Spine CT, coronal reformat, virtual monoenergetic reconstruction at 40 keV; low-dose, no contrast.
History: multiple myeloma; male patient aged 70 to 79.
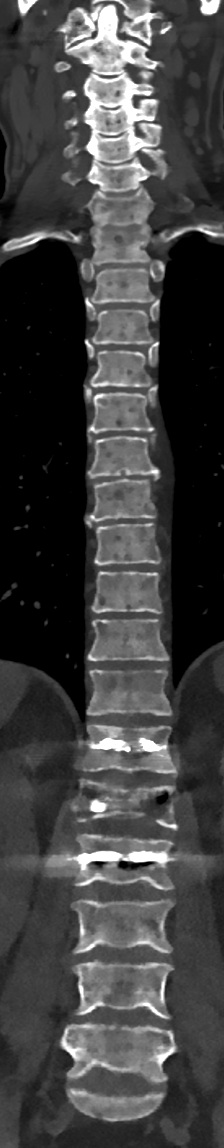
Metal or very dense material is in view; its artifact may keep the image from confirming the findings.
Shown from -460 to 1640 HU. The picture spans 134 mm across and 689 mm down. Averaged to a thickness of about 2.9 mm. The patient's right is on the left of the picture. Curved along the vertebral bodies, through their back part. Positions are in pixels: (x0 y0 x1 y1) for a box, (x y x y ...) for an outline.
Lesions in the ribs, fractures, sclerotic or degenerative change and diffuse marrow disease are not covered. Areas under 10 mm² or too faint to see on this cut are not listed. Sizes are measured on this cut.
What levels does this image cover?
Levels shown: C1 to L5.
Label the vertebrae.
C1: (62 6 172 47)
C2: (54 5 160 74)
C3: (62 71 154 106)
C4: (65 98 157 134)
C5: (64 124 160 161)
C6: (62 149 168 191)
C7: (86 186 193 224)
T1: (91 225 150 265)
T2: (92 269 153 303)
T3: (93 310 152 343)
T4: (90 350 151 386)
T5: (90 393 152 433)
T6: (88 436 156 477)
T7: (90 479 156 520)
T8: (95 523 160 565)
T9: (92 572 162 612)
T10: (88 619 169 660)
T11: (87 669 170 714)
T12: (82 724 176 772)
L1: (74 779 177 828)
L2: (75 834 172 888)
L3: (71 900 172 952)
L4: (74 962 172 1017)
L5: (61 1025 175 1082)
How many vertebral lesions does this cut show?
Five osteolytic lesions.
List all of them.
5 x 3 mm osteolytic lesion, at (114 236 121 241).
6 x 5 mm osteolytic lesion, at (114 491 123 499).
6 x 3 mm osteolytic lesion, at (100 597 105 605).
11 x 5 mm osteolytic lesion, at (149 920 159 936).
4 x 3 mm osteolytic lesion, at (163 1037 169 1042).